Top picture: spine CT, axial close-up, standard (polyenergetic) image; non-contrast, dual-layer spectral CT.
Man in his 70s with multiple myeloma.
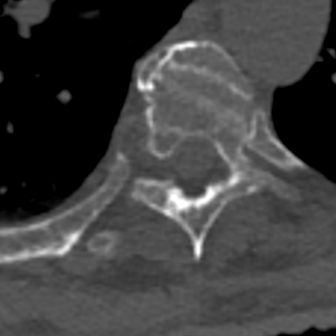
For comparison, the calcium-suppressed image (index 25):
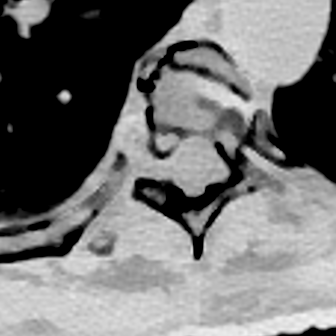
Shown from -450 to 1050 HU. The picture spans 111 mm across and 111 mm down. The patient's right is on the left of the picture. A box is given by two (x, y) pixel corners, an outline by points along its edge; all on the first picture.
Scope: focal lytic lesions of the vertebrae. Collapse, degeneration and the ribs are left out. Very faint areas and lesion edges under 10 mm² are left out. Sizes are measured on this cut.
Region: thoracic spine.
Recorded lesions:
7 by 5 mm focal lytic lesion, at (156, 134)-(175, 150).